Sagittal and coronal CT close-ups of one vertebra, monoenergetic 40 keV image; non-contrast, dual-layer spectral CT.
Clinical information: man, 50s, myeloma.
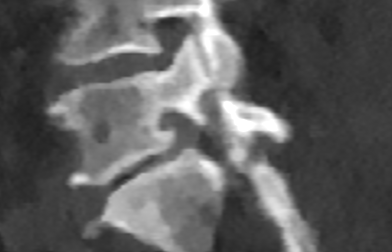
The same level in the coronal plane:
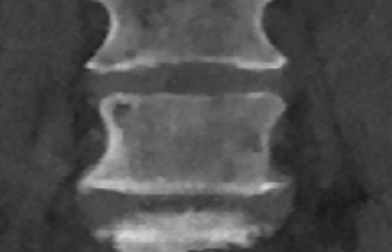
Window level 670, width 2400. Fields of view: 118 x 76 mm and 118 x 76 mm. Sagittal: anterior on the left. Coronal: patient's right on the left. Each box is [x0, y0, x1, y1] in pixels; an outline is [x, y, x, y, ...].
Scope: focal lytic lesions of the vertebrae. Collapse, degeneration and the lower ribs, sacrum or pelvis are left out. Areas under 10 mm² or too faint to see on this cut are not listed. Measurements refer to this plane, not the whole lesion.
The pictures show the lumbar spine.
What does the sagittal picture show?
6 x 5 mm osteolytic lesion, at [92, 123, 107, 142].
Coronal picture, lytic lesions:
Partly shown osteolytic lesion, outline [145, 0, 164, 1, 160, 11, 153, 9, 148, 15, 150, 27, 143, 27, 142, 22, 133, 13, 133, 7].
5 x 4 mm osteolytic lesion, at [113, 103, 128, 117].
6 x 5 mm osteolytic lesion, at [243, 133, 262, 151].
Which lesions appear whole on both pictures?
The lesion at [92, 123, 107, 142] (sagittal) is the one at [243, 133, 262, 151] (coronal): 5 mm front to back, 6 mm side to side, 6 mm tall.